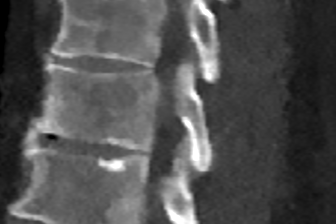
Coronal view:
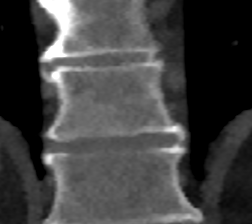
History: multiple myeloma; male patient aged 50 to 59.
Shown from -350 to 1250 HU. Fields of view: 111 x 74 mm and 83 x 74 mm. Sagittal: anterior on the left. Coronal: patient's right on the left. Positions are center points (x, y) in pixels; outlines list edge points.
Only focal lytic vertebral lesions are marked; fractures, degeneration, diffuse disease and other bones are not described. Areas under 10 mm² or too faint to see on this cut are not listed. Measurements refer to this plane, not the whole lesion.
Spine CT, one level in sagittal and coronal reformats, 40 keV virtual monoenergetic image; low-dose, no contrast.
Region: thoracic spine.
The pictures are centered on T11. Neighbors in view: T10 and T12.
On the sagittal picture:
No lytic lesion was outlined on this cut.
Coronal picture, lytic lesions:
No lytic lesion was outlined on this cut.